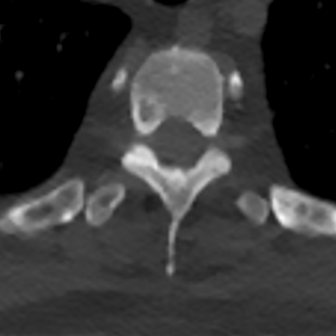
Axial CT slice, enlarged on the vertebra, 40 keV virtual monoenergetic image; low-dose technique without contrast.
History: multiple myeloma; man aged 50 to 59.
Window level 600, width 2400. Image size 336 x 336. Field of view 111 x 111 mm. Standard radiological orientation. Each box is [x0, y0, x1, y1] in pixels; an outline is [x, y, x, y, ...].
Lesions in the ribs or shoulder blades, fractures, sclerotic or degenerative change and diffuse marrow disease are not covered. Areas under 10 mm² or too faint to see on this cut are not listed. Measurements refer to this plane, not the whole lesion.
Thoracic spine.
Levels in the slice: T2 and T3.
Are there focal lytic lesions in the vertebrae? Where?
| Finding | Size | Location |
|---|---|---|
| lytic lesion | 7 x 5 mm | [139, 101, 153, 120] |